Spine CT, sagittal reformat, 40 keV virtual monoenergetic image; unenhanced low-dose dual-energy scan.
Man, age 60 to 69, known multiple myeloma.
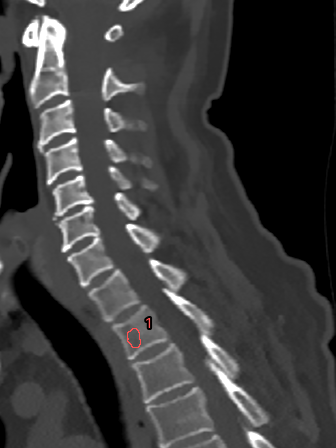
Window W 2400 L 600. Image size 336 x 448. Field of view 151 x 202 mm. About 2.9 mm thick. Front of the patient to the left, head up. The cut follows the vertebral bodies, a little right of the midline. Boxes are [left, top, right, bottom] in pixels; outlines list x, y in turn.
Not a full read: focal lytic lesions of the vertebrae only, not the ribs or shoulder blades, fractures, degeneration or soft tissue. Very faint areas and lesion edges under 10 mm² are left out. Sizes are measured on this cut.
Levels shown: C1 to T5.
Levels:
C1: [23, 19, 122, 46]; C2: [29, 15, 141, 107]; C3: [38, 99, 123, 151]; C4: [44, 138, 151, 183]; C5: [53, 167, 155, 217]; C6: [59, 193, 139, 251]; C7: [68, 224, 159, 286]; T1: [89, 259, 185, 321]; T2: [113, 290, 211, 359]; T3: [132, 333, 236, 402]; T4: [146, 364, 267, 447]; T5: [188, 432, 273, 447]
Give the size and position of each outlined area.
1. 8 by 5 mm focal osteolytic lesion, at [128, 329, 139, 346].